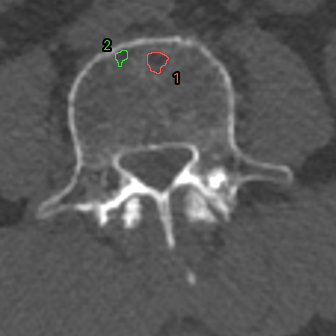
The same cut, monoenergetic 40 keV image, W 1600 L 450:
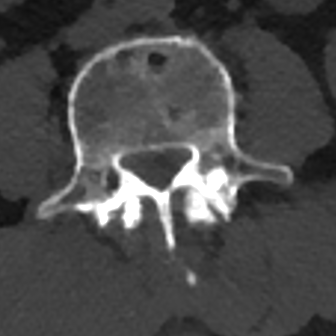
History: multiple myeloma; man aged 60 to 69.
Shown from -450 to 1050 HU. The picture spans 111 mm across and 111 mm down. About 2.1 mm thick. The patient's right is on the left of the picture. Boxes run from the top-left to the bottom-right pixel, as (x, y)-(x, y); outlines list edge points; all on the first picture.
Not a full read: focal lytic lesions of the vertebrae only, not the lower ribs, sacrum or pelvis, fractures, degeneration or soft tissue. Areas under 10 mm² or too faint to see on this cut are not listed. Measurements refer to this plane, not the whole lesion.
First image: axial CT slice, enlarged on the vertebra, conventional reconstruction; non-contrast, dual-layer spectral CT.
Region: lumbar spine.
The vertebra's cross-section is at (36, 36)-(292, 237).
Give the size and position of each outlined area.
1. Osteolytic lesion, 7 by 6 mm, at (148, 53)-(167, 72).
2. Osteolytic lesion, 5 by 3 mm, at (116, 51)-(126, 65).